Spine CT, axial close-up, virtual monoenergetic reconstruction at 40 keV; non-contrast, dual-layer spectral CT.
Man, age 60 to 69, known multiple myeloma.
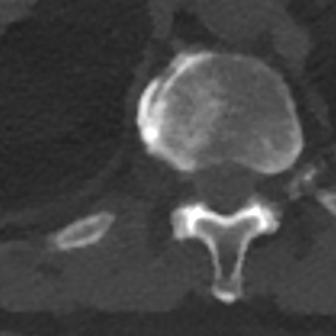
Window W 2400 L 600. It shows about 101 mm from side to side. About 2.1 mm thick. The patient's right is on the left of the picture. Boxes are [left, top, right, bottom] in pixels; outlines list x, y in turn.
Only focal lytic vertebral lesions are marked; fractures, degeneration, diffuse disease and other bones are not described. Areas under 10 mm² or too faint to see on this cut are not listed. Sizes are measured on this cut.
The slice lies in the thoracic and lumbar spine.
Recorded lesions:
No focal lytic lesion is marked on this image.